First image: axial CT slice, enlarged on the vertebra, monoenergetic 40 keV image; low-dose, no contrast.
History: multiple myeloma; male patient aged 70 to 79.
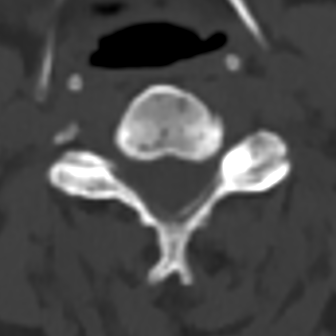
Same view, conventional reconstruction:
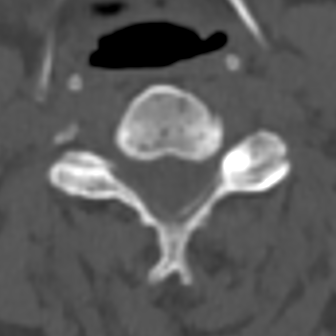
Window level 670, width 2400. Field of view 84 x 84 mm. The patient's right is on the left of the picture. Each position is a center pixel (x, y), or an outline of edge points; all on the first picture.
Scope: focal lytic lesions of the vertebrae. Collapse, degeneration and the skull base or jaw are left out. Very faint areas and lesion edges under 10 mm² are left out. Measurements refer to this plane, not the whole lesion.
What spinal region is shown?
Region: cervical spine.
Levels in the slice: C4 and C5.
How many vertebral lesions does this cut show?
No focal lytic lesion is marked on this image.